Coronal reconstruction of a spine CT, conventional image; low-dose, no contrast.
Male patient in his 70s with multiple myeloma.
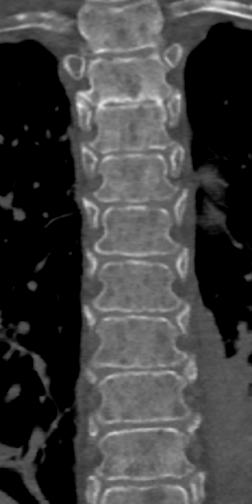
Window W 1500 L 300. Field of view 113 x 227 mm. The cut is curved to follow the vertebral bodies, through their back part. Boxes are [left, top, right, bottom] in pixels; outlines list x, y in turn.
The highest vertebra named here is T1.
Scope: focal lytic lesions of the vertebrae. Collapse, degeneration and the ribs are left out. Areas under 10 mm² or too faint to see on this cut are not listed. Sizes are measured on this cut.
Vertebrae in view: T1 to T10.
Findings:
Focal lytic lesion, 8 x 5 mm, at [124, 79, 137, 96]. 5 x 4 mm focal lytic lesion, at [157, 332, 167, 342]. Focal lytic lesion, 6 x 5 mm, at [174, 403, 184, 415]. Focal lytic lesion, 6 x 3 mm, at [127, 467, 139, 473]. Partly visible focal lytic lesion, at [144, 490, 164, 503].
In all, five focal lytic lesions on this image.